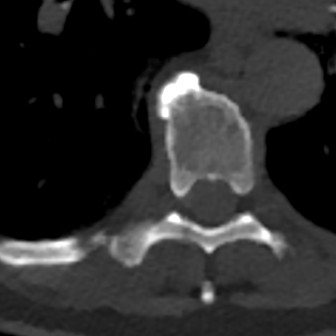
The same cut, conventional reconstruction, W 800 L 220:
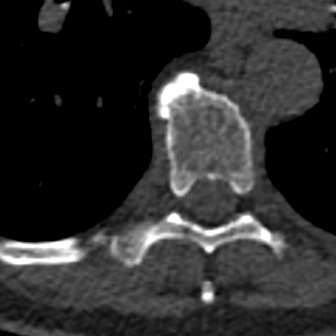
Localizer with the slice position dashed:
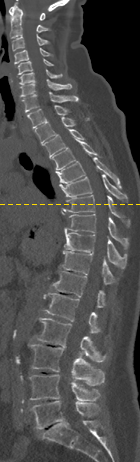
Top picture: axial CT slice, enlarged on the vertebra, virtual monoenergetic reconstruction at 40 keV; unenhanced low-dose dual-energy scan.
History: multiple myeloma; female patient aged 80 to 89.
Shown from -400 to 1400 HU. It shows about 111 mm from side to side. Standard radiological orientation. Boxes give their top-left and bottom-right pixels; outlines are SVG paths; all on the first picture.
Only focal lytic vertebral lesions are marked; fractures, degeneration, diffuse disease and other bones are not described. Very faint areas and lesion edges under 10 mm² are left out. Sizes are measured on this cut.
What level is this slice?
Level: T8.
The vertebra's cross-section is at x1=111 y1=72 x2=283 y2=263.
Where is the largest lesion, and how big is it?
No focal lytic lesion is marked on this image.